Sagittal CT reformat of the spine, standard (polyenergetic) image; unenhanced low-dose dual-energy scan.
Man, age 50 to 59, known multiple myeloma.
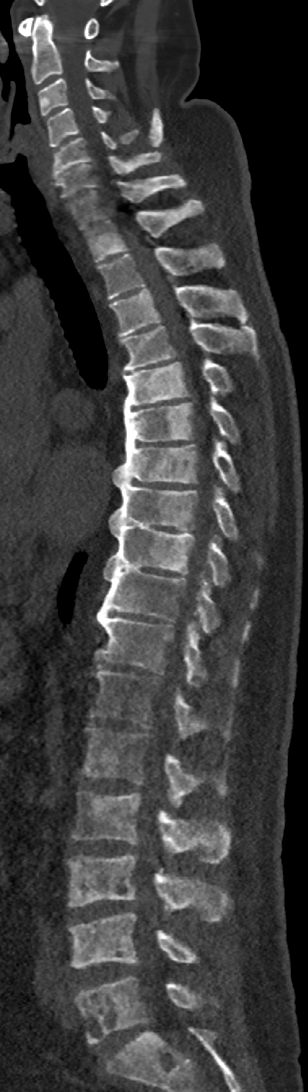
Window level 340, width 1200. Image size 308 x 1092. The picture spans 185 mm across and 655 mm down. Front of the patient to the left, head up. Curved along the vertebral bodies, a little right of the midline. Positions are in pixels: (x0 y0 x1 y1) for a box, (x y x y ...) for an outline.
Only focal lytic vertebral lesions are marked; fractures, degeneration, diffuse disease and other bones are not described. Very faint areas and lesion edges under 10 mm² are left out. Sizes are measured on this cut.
Vertebrae in view: C1 to L5.
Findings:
- Osteolytic lesion, 6 mm, at (125 318 131 326).
- Osteolytic lesion, 6 mm, at (158 423 167 428).
- Osteolytic lesion, 10 mm, at (220 457 227 471).
- Osteolytic lesion, 7 mm, at (116 886 126 893).
- Osteolytic lesion, 14 mm, seen as 2 separate areas, of which the first was measured, (85 1017 101 1037) and (104 1011 116 1028); mean about 50 HU.